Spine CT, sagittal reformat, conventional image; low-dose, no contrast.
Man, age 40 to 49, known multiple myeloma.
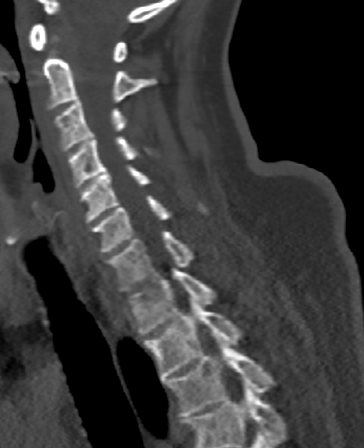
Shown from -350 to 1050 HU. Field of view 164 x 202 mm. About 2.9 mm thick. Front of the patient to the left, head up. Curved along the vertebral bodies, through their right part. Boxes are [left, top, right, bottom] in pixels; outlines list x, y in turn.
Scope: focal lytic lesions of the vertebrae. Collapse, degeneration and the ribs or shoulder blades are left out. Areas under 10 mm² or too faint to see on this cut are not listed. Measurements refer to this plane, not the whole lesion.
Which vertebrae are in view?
The image shows C1 to T5.
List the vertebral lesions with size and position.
6 mm focal lytic lesion, at [203, 364, 211, 375].